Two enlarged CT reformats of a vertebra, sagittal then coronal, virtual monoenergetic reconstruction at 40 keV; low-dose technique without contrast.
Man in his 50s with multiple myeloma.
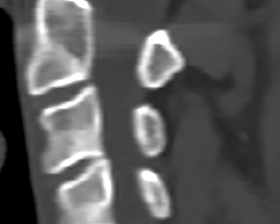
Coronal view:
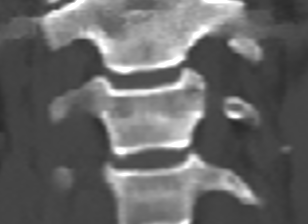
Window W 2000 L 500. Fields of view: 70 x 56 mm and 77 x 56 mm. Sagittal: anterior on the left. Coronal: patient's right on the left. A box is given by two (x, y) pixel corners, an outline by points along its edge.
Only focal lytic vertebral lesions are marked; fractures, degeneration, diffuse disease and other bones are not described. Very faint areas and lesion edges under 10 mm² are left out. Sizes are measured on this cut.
Cervical spine.
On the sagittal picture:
Focal lytic lesion, 0.8 x 0.5 cm, outline (78, 27) (82, 29) (81, 57) (68, 51) (62, 36).
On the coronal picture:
Focal lytic lesion, 0.6 x 0.5 cm, outline (106, 17) (121, 20) (119, 33) (108, 35) (104, 31) (103, 19). Focal lytic lesion, partly visible, at (127, 0)-(156, 9).
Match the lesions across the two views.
The lesion at (62, 27)-(82, 57) (sagittal) is the one at (103, 17)-(121, 35) (coronal).